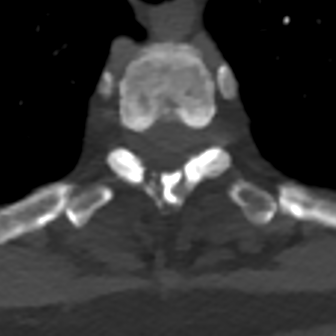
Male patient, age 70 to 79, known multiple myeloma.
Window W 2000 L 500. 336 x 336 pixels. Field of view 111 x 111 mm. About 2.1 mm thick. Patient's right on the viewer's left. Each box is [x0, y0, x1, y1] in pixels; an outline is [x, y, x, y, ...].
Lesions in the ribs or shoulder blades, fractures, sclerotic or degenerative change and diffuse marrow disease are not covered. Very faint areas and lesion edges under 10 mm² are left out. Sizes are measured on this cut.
Spine CT, axial close-up, 40 keV virtual monoenergetic image; low-dose technique without contrast.
Region: thoracic spine.
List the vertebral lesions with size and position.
No lytic lesion was outlined on this cut.